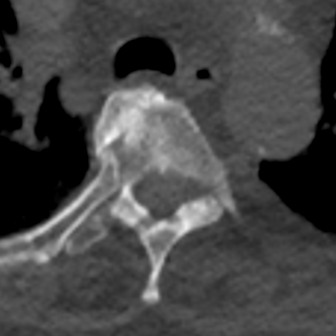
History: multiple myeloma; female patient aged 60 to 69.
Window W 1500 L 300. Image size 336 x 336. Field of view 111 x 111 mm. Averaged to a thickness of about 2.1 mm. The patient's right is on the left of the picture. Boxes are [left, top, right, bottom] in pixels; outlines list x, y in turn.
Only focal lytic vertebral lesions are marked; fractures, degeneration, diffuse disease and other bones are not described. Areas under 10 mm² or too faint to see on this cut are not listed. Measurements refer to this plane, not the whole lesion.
Transverse CT image centered on the spine, conventional image; low-dose, no contrast.
Thoracic spine.
Recorded lesions:
No focal lytic lesion is marked on this image.